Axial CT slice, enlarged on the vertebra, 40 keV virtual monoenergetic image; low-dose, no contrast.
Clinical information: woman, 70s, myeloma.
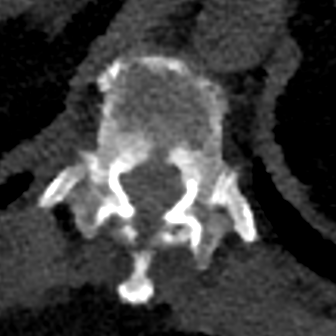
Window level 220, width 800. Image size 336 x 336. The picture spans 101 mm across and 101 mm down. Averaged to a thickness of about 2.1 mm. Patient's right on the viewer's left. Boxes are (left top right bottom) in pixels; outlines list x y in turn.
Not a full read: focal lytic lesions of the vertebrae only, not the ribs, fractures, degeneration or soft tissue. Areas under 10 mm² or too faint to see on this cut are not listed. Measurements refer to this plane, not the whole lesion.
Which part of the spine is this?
Region: thoracic spine.
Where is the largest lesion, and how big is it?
No focal lytic lesion is marked on this image.